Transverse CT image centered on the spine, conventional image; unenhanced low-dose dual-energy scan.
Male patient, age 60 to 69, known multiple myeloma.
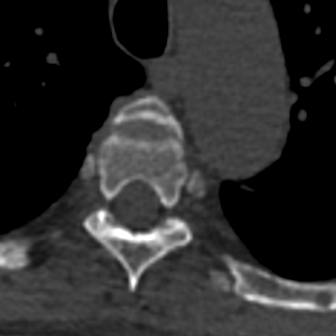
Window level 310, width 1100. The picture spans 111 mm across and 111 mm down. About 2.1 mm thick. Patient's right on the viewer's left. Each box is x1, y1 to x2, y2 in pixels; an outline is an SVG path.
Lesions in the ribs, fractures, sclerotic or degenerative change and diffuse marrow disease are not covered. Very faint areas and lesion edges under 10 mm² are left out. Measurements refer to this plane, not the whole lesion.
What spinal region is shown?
Region: thoracic spine.
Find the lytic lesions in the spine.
No focal lytic lesion is marked on this image.